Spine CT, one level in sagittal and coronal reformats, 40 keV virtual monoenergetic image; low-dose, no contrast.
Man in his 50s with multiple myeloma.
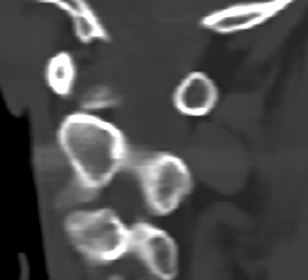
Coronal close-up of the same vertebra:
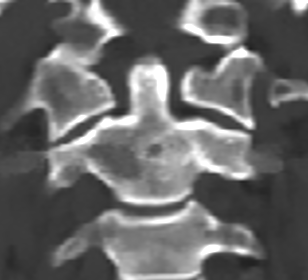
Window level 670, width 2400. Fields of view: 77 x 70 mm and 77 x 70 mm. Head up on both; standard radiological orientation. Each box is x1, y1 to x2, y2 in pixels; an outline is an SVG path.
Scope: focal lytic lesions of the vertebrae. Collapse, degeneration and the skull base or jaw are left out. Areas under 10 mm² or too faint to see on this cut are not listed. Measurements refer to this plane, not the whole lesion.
The pictures show the cervical spine.
The pictures are centered on C2. Also in view: C1 and C3.
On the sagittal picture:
- 7 x 6 mm focal osteolytic lesion, at x1=83 y1=146 x2=111 y2=172.
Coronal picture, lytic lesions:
- 13 x 7 mm focal osteolytic lesion, at x1=92 y1=145 x2=137 y2=179.
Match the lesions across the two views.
Sagittal x1=83 y1=146 x2=111 y2=172 matches coronal x1=92 y1=145 x2=137 y2=179.